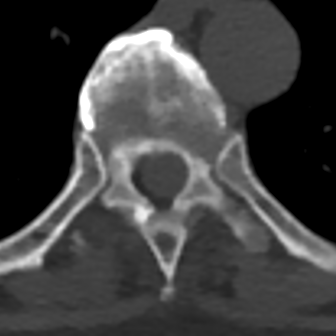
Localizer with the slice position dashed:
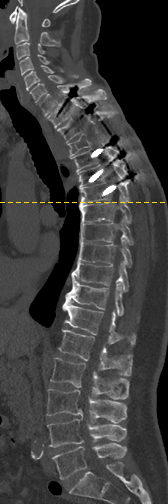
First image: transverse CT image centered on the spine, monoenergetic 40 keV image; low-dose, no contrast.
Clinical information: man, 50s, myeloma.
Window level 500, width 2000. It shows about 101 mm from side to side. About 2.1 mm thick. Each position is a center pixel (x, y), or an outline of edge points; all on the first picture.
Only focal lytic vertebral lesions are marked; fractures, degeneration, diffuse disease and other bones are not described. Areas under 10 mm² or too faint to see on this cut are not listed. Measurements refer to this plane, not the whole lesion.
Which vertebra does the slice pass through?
Levels in the slice: T6 and T7.
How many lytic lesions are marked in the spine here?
No focal lytic lesion is marked on this image.